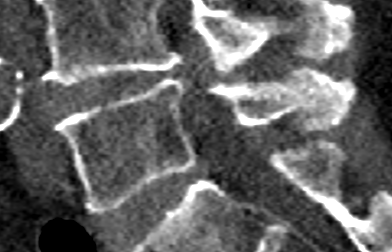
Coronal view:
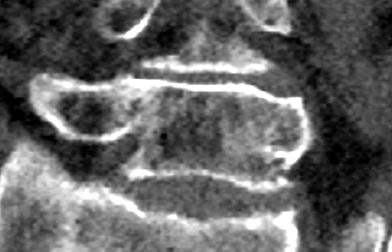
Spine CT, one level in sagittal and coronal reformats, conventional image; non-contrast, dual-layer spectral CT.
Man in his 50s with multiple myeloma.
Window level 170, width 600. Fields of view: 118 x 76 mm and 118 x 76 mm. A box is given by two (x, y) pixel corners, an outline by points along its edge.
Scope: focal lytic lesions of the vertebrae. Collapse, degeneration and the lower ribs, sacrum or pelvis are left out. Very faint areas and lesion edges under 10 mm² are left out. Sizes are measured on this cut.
The pictures show the lumbar spine.
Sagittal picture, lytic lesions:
Osteolytic lesion, 8 mm, at (80, 139)-(106, 161). Osteolytic lesion, 12 mm, outline (167, 125) (173, 126) (172, 131) (184, 145) (188, 154) (185, 161) (179, 162) (171, 154) (160, 150) (156, 136); attenuation near 10 HU.
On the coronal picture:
Osteolytic lesion, 13 mm, at (63, 98)-(97, 132); attenuation near -30 HU. Osteolytic lesion, 22 mm, at (158, 113)-(221, 162); attenuation near 10 HU.
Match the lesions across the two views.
The lesion at (156, 125)-(188, 162) (sagittal) is the one at (158, 113)-(221, 162) (coronal): 10 mm front to back, 19 mm side to side, 15 mm tall.